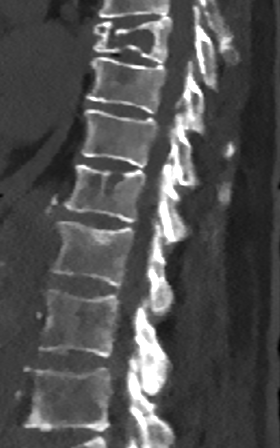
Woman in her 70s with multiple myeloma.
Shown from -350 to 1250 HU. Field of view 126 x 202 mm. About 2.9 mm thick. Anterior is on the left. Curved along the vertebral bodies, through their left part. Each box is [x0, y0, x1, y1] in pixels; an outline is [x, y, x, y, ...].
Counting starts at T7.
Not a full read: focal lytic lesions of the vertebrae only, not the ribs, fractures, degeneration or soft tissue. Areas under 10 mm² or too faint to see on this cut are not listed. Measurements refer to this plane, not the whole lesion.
Sagittal CT reformat of the spine, 40 keV virtual monoenergetic image; low-dose technique without contrast.
Levels shown: T7 to L3.
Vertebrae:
T7: [99, 0, 235, 61]; T8: [95, 8, 215, 86]; T9: [86, 57, 233, 156]; T10: [82, 110, 228, 201]; T11: [65, 165, 185, 241]; T12: [53, 220, 172, 313]; L1: [41, 290, 168, 395]; L2: [26, 359, 172, 447]; L3: [74, 438, 137, 447]
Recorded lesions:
- Focal lytic lesion, 21 x 11 mm, at [108, 27, 153, 52].
- Focal lytic lesion, 9 x 7 mm, at [117, 66, 133, 84].
- Focal lytic lesion, 7 x 5 mm, seen as 2 separate areas, of which the first was measured, [108, 172, 122, 183] and [87, 175, 100, 185].